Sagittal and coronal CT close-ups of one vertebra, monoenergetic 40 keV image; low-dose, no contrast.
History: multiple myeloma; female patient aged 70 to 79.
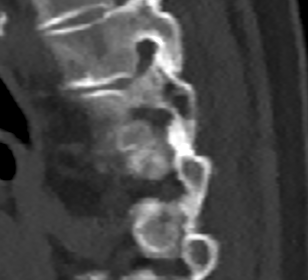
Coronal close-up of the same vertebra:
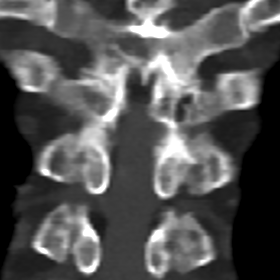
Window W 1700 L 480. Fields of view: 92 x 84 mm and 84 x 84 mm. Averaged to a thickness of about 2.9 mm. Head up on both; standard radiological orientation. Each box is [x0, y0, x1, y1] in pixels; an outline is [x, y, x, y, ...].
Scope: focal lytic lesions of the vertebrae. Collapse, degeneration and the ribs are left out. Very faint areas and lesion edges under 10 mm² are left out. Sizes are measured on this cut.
Thoracic spine.
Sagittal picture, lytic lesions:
11 x 5 mm focal osteolytic lesion, outline [168, 83, 174, 85, 173, 94, 187, 99, 185, 114, 181, 114, 166, 98, 164, 92].
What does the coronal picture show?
11 x 6 mm focal osteolytic lesion, at [117, 35, 154, 55]. 7 x 3 mm focal osteolytic lesion, at [177, 97, 189, 119].
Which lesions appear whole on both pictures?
The lesion at [164, 83, 187, 114] (sagittal) is the one at [177, 97, 189, 119] (coronal): 7 mm front to back, 4 mm side to side, 9 mm tall.